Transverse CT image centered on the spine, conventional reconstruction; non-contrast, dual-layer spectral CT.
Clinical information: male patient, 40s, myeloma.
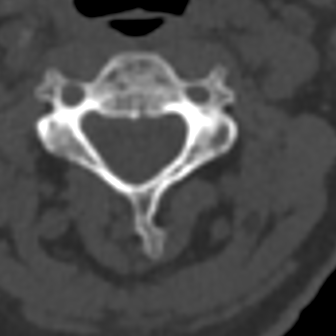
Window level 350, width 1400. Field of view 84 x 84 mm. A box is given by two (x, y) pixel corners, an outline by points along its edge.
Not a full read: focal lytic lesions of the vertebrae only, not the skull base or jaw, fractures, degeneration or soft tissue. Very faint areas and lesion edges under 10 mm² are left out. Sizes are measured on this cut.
Region: cervical spine.
The vertebra's cross-section is at (38, 51)-(236, 257).
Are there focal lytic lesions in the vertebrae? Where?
No lytic lesion is recorded on this cut.